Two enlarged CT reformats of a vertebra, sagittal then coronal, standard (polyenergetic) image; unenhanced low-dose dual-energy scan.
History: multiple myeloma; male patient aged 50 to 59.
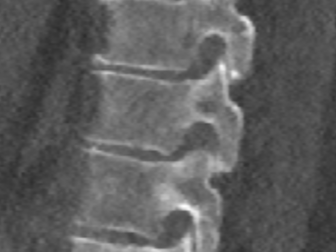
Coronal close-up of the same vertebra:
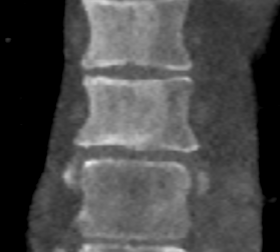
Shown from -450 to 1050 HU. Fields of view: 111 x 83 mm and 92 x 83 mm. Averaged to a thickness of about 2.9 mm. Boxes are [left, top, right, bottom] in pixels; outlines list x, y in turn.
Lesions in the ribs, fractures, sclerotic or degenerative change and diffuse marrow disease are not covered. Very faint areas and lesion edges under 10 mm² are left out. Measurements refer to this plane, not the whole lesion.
Thoracic spine.
Centered on T9. Also in view: T8, T10 and T11.
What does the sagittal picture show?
5 mm lytic lesion, at [183, 32, 195, 48]. Lytic lesion, 7 mm, at [137, 90, 157, 104].
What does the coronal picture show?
6 mm lytic lesion, at [168, 91, 180, 105].
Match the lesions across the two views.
The lesion at [137, 90, 157, 104] (sagittal) is the one at [168, 91, 180, 105] (coronal): 7 mm front to back, 4 mm side to side, 5 mm tall.